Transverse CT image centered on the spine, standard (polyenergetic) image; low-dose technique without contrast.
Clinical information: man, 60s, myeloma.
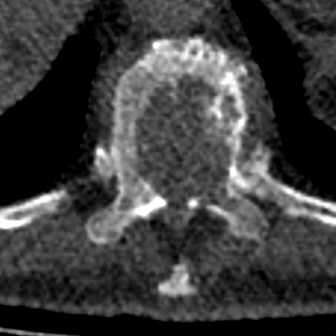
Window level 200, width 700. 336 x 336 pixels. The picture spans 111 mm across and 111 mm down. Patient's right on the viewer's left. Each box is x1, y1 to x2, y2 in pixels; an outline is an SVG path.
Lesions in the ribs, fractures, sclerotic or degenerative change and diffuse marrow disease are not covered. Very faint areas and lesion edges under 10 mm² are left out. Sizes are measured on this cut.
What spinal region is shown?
Region: thoracic spine.
Levels in the slice: T10 and T11.
The vertebra's cross-section is at x1=88 y1=40 x2=267 y2=243.
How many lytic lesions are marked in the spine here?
One focal lytic lesion.
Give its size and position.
Focal lytic lesion, 32 mm, outline M186 76L192 81L200 78L213 93L205 92L192 100L201 106L196 114L202 121L205 138L229 149L221 163L209 151L162 153L149 151L145 143L140 145L142 153H138L135 144L138 118L150 97L165 85L167 94L177 102L179 81Z.